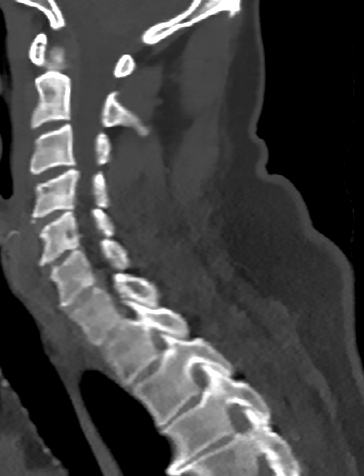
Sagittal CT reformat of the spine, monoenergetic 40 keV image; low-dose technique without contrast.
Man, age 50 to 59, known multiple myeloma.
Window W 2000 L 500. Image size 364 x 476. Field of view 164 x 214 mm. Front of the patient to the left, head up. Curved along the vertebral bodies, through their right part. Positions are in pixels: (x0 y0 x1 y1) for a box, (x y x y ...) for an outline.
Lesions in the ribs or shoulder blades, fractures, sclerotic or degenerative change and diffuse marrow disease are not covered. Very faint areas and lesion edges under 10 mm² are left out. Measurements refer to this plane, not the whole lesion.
Vertebrae in view: C1 to T4.
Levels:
C1: (29 34 134 76); C2: (31 71 143 132); C3: (31 123 110 173); C4: (33 170 108 216); C5: (40 210 114 264); C6: (51 239 128 306); C7: (70 274 156 343); T1: (105 302 188 383); T2: (133 335 232 424); T3: (166 366 269 467); T4: (174 410 299 475)
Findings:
No focal lytic lesion is marked on this image.